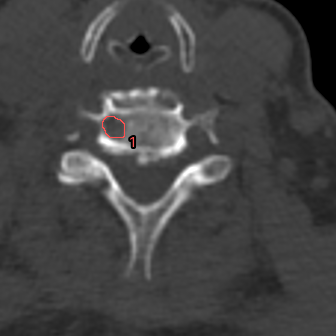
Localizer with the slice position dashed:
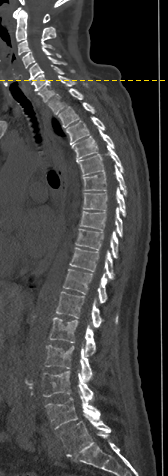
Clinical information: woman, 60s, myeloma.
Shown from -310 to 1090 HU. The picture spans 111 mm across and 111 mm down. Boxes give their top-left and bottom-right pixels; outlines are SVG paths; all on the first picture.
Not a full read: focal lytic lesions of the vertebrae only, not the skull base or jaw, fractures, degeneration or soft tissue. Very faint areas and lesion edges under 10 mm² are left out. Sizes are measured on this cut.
Top picture: spine CT, axial close-up, standard (polyenergetic) image; unenhanced low-dose dual-energy scan.
The slice cuts parts of C5, C6 and C7.
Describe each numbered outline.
1. Osteolytic lesion, 8 x 6 mm, at x1=103 y1=117 x2=123 y2=136.